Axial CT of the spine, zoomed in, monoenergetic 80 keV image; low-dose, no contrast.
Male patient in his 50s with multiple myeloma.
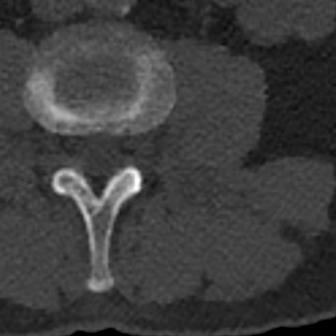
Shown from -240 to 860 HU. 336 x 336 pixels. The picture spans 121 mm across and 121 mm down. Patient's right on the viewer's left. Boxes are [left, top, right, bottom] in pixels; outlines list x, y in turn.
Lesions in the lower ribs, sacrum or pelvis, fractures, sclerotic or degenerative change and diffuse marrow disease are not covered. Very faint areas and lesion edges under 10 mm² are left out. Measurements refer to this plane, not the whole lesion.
Region: lumbar spine.
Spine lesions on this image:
No lytic lesion was outlined on this cut.